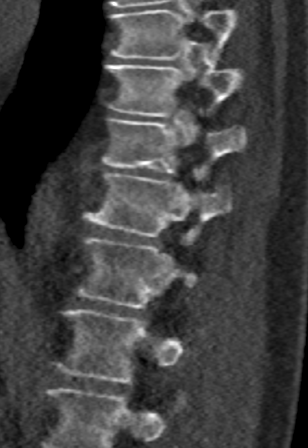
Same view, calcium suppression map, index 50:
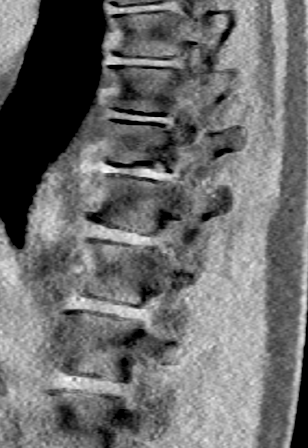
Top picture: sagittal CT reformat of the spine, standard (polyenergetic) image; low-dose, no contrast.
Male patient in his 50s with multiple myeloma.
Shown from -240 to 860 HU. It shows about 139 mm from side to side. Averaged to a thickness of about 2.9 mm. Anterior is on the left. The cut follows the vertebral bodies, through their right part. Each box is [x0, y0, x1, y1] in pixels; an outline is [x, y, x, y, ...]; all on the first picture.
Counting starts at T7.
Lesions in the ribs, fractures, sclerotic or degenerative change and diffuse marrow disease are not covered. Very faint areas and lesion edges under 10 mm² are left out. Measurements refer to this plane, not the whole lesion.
The image shows T7 to L2.
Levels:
T7: [111, 0, 171, 6]
T8: [111, 9, 236, 60]
T9: [107, 65, 242, 116]
T10: [102, 118, 247, 173]
T11: [83, 173, 231, 238]
T12: [78, 237, 194, 308]
L1: [59, 309, 184, 383]
L2: [44, 388, 184, 447]
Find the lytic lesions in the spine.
[{"label": "lytic lesion", "size": "6 x 5 mm", "location": "[213, 77, 225, 88]"}]